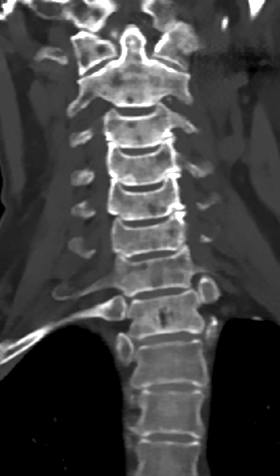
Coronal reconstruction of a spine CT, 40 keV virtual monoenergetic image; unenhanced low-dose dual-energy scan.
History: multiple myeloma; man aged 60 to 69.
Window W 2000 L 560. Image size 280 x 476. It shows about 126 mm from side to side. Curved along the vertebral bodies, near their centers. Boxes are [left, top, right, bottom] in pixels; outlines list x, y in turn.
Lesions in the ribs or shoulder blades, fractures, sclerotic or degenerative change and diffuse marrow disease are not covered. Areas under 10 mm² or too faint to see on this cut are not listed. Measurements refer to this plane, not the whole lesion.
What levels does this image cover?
Levels shown: C1 to T4.
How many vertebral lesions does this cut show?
Three focal osteolytic lesions.
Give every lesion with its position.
- 5 x 4 mm focal osteolytic lesion, at [112, 75, 122, 84].
- 6 x 4 mm focal osteolytic lesion, at [157, 152, 168, 161].
- 5 x 2 mm focal osteolytic lesion, at [160, 313, 165, 324].